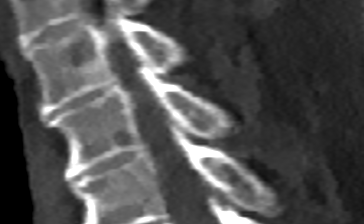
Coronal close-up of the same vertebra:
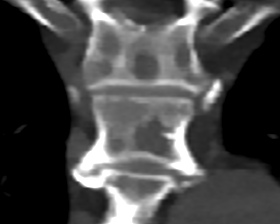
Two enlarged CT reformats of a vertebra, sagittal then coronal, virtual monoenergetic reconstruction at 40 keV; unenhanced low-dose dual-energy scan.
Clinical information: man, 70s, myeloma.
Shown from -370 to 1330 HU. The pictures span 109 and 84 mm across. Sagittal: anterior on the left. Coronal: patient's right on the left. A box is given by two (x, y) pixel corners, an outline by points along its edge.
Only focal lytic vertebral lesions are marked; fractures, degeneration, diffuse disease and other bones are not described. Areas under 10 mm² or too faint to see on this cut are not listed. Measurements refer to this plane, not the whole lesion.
Thoracic spine.
The pictures are centered on T3. Also in view: T1, T2, T4 and T5.
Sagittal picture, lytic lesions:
Focal osteolytic lesion, 9 mm, outline (81, 40) (90, 44) (93, 53) (79, 66) (73, 66) (69, 48). 5 mm focal osteolytic lesion, at (114, 129)-(129, 145).
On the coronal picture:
Focal osteolytic lesion, 6 mm, seen as 2 separate areas, of which the first was measured, (103, 35)-(118, 54) and (99, 60)-(111, 74). 8 mm focal osteolytic lesion, outline (140, 55) (149, 55) (156, 61) (157, 68) (152, 78) (139, 78) (133, 72) (135, 59). 8 mm focal osteolytic lesion, at (174, 43)-(189, 69). Focal osteolytic lesion, 4 mm, at (112, 139)-(124, 152). 12 mm focal osteolytic lesion, outline (154, 118) (168, 129) (164, 136) (170, 150) (165, 156) (158, 156) (135, 145) (135, 129) (143, 127). Focal osteolytic lesion, 8 mm, outline (141, 179) (163, 183) (158, 191) (140, 196) (138, 182).